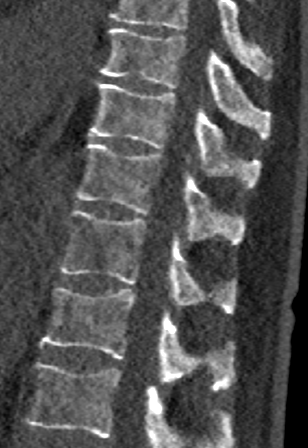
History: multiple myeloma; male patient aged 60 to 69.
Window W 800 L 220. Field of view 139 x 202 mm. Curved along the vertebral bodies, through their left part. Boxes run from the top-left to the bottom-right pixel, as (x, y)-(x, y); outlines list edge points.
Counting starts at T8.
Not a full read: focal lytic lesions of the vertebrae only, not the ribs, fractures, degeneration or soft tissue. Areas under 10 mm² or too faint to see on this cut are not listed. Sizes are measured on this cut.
Sagittal CT reformat of the spine, conventional reconstruction; low-dose, no contrast.
The image shows T8 to L2.
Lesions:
- Focal lytic lesion, 8 by 6 mm, at (136, 6)-(149, 22).
- Focal lytic lesion, 11 by 8 mm, at (119, 53)-(139, 71).
- Focal lytic lesion, 19 by 8 mm, outline (84, 236) (100, 239) (99, 241) (103, 244) (102, 247) (105, 251) (102, 253) (105, 260) (102, 267) (106, 269) (106, 272) (100, 272) (93, 268) (94, 253) (92, 251) (92, 244) (88, 242) (90, 239) (83, 238).
- Focal lytic lesion, 5 by 4 mm, at (63, 305)-(71, 315).
- Focal lytic lesion, 7 by 5 mm, at (38, 409)-(49, 423).